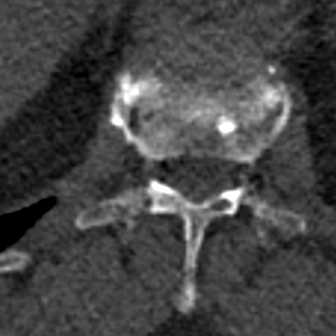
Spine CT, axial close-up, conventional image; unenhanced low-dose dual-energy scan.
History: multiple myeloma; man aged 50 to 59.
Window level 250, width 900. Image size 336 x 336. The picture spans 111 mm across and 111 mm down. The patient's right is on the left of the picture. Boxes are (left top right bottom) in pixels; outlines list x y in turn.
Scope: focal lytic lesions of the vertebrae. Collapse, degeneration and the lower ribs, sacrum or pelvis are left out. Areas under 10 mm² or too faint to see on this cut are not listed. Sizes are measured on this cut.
Region: lumbar spine.
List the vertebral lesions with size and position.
| Label | Size on this cut | Position |
|---|---|---|
| focal osteolytic lesion | 8 x 3 mm | (130 108 138 130) |